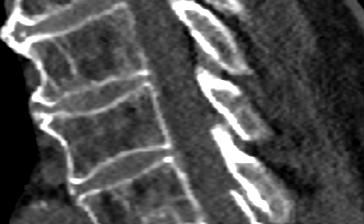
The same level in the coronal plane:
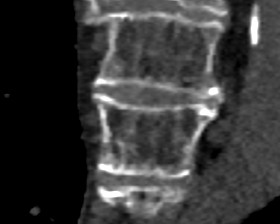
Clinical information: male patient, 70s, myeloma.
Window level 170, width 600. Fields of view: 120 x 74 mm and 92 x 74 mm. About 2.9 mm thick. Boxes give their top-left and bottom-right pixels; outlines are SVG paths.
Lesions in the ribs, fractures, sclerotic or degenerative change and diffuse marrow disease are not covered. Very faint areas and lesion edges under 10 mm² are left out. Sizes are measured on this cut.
Spine CT, one level in sagittal and coronal reformats, standard (polyenergetic) image; non-contrast, dual-layer spectral CT.
Region: thoracic spine.
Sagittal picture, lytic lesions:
Focal osteolytic lesion, partly visible, at x1=23 y1=0 x2=42 y2=14.
Focal osteolytic lesion, 13 mm, at x1=44 y1=42 x2=69 y2=79.
Focal osteolytic lesion, 8 mm, at x1=100 y1=30 x2=113 y2=52.
Focal osteolytic lesion, 28 mm, outline M127 107L134 110L135 117L140 121L132 130L128 148L113 154L103 149L99 153L97 162L87 163L83 172H77L73 165V159L77 154L76 146L83 144L85 140L80 136L68 141L65 134L75 131L80 119L90 123L96 137L106 132L121 133L131 121Z.
Focal osteolytic lesion, partly visible, seen as 2 separate areas, x1=97 y1=192 x2=126 y2=223 and x1=131 y1=182 x2=146 y2=203.
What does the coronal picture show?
Focal osteolytic lesion, 17 mm, seen as 2 separate areas, of which the first was measured, x1=117 y1=25 x2=132 y2=76 and x1=139 y1=57 x2=152 y2=76.
Focal osteolytic lesion, 19 mm, seen as 3 separate areas, of which the first was measured, x1=136 y1=117 x2=176 y2=165, x1=109 y1=108 x2=125 y2=156 and x1=183 y1=110 x2=194 y2=134.